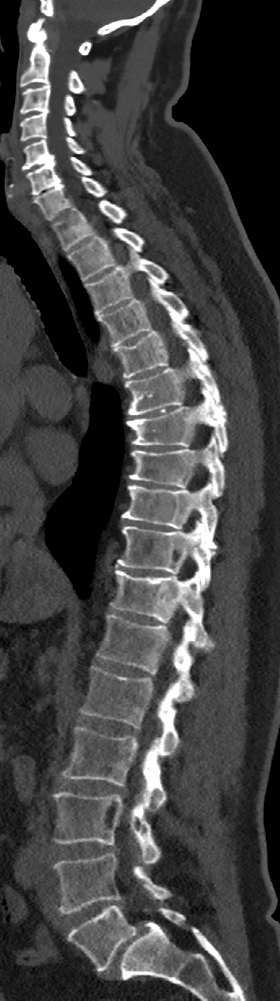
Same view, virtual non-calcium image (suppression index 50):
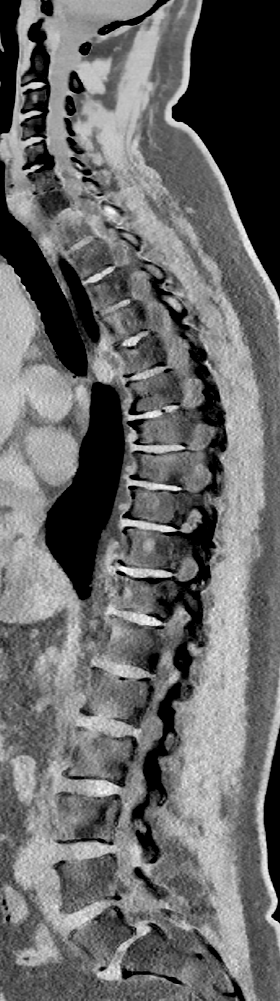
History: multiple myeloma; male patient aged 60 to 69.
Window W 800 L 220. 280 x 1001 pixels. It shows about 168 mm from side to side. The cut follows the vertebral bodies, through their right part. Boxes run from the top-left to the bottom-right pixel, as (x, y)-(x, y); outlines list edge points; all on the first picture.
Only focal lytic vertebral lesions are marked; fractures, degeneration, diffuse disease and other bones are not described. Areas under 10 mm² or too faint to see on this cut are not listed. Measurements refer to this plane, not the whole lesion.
Top picture: sagittal reconstruction of a spine CT, 80 keV virtual monoenergetic image; non-contrast, dual-layer spectral CT.
Vertebrae in view: C1 to L5.
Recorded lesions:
| Finding | Size | Location |
|---|---|---|
| lytic lesion | 4 x 3 mm | (59, 223)-(65, 228) |
| lytic lesion | 9 x 5 mm | in 2 parts (size of the first), (115, 320)-(124, 332) and (125, 319)-(132, 326) |
| lytic lesion | 5 x 3 mm | (153, 391)-(158, 398) |
| lytic lesion | 9 x 6 mm | (143, 539)-(153, 553) |
| lytic lesion | 7 x 5 mm | (172, 550)-(181, 561) |
| lytic lesion | 8 x 5 mm | (124, 586)-(132, 598) |
| lytic lesion | 11 x 7 mm | (111, 623)-(122, 639) |
| lytic lesion | 8 x 5 mm | (99, 768)-(111, 775) |
| lytic lesion | 16 x 6 mm | (106, 802)-(116, 827) |
| lytic lesion | 6 x 3 mm | (109, 885)-(114, 893) |